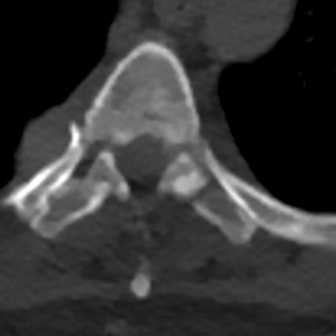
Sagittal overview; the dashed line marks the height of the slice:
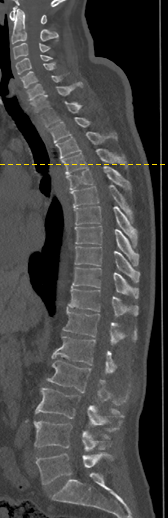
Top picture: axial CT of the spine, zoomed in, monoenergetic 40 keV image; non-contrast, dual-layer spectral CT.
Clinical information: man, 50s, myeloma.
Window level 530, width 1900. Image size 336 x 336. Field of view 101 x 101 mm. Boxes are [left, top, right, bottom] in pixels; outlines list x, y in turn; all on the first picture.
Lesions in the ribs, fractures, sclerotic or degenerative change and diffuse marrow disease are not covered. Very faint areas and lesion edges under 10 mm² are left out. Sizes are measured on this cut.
The slice cuts parts of T4 and T5.
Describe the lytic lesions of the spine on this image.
No focal lytic lesion is marked on this image.